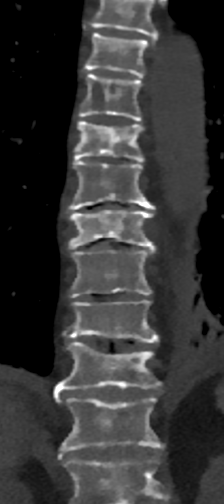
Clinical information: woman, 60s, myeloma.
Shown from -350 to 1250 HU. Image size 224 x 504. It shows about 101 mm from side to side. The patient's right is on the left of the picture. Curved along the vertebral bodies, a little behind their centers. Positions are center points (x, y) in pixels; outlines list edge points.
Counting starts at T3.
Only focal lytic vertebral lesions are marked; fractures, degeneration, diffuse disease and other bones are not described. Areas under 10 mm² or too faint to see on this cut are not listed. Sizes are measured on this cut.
Coronal CT reformat of the spine, 40 keV virtual monoenergetic image; low-dose technique without contrast.
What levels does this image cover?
The image shows T3 to L1.
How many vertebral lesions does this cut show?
Five focal osteolytic lesions.
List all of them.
Focal osteolytic lesion, 9 x 6 mm, at center (137, 15).
Focal osteolytic lesion, 11 x 5 mm, at center (98, 94).
Focal osteolytic lesion, 9 x 4 mm, at center (123, 145).
Focal osteolytic lesion, 10 x 7 mm, at center (123, 186).
Focal osteolytic lesion, 7 x 5 mm, at center (132, 376).